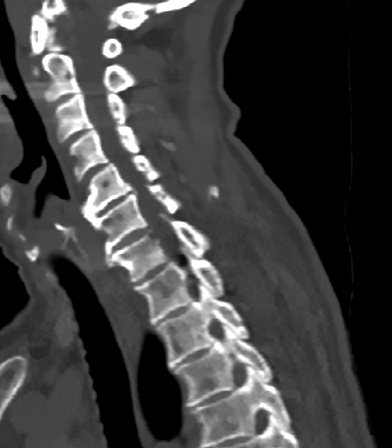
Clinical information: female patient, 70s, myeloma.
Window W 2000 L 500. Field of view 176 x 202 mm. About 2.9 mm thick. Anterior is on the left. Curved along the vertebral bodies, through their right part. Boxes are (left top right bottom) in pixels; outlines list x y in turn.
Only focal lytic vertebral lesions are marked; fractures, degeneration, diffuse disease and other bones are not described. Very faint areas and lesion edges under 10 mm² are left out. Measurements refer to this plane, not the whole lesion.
Sagittal reconstruction of a spine CT, 40 keV virtual monoenergetic image; low-dose technique without contrast.
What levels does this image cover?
Vertebrae in view: C1 to T5.
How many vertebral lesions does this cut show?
Six osteolytic lesions.
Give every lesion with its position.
0.5 x 0.4 cm osteolytic lesion, at (73 156 82 166).
0.6 x 0.4 cm osteolytic lesion, at (103 218 113 227).
1.1 x 0.6 cm osteolytic lesion, at (150 281 173 297).
0.7 x 0.3 cm osteolytic lesion, at (171 339 180 353).
0.6 x 0.5 cm osteolytic lesion, at (201 379 214 389).
0.6 x 0.4 cm osteolytic lesion, at (223 422 236 430).